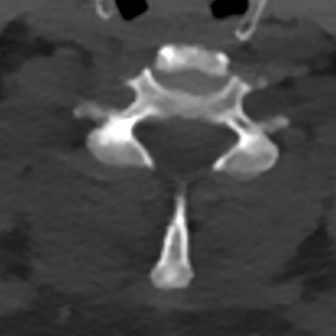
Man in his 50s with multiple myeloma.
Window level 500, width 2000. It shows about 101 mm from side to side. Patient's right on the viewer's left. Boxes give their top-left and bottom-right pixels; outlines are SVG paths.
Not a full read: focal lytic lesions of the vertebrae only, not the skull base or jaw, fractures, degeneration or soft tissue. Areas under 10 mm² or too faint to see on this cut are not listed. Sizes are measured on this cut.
Axial CT slice, enlarged on the vertebra, monoenergetic 40 keV image; unenhanced low-dose dual-energy scan.
Region: cervical spine.
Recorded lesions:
No focal lytic lesion is marked on this image.